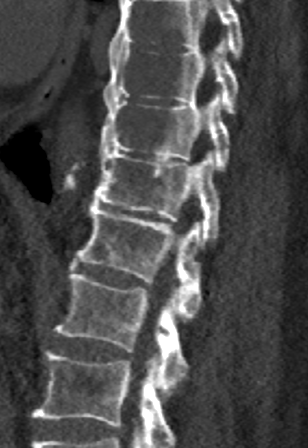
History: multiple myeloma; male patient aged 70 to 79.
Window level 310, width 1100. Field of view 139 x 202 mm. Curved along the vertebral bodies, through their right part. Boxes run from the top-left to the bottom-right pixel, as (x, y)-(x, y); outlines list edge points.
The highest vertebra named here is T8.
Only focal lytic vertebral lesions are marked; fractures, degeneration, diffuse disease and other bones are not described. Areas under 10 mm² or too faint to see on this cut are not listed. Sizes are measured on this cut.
Sagittal reconstruction of a spine CT, conventional reconstruction; low-dose technique without contrast.
Levels shown: T8 to L3.
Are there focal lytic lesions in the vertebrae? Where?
Focal lytic lesion, partly visible, outline (140, 0) (165, 2) (167, 10) (165, 18) (168, 26) (180, 31) (182, 42) (176, 45) (160, 45) (152, 41) (149, 45) (132, 46) (134, 40) (129, 19) (134, 2).
Focal lytic lesion, 28 x 20 mm, outline (134, 51) (154, 55) (171, 53) (180, 58) (180, 71) (172, 83) (176, 88) (175, 95) (132, 95) (127, 91) (123, 72).
Focal lytic lesion, 26 x 20 mm, outline (126, 105) (167, 111) (163, 141) (160, 144) (151, 149) (137, 149) (119, 141) (121, 134) (116, 129) (116, 118).
Focal lytic lesion, 22 x 11 mm, at (114, 160)-(161, 187).
Focal lytic lesion, 10 x 6 mm, at (92, 242)-(108, 262).
Focal lytic lesion, 12 x 7 mm, at (125, 226)-(151, 249).
Focal lytic lesion, 16 x 10 mm, at (72, 368)-(102, 396).